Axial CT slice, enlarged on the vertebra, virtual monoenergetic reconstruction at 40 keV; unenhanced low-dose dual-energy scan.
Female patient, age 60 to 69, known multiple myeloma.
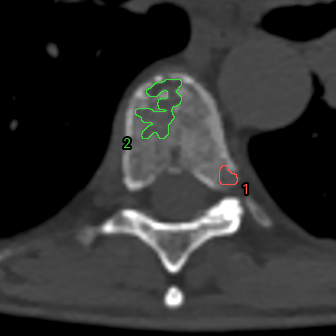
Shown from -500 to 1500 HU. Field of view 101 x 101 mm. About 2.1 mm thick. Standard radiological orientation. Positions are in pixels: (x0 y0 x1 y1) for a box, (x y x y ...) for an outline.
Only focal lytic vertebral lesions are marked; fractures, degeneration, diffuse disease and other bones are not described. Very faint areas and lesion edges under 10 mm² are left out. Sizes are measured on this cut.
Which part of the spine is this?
The slice lies in the thoracic spine.
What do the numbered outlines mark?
1. Focal lytic lesion, 6 x 5 mm, at (220 166 236 183).
2. Focal lytic lesion, 20 x 11 mm, outline (166 80 180 81 175 90 180 100 170 109 173 117 167 124 167 133 160 137 153 131 147 137 143 137 143 132 153 123 144 121 136 110 165 112 167 110 160 108 158 103 159 100 168 97 168 91 163 89 156 95 150 95 147 90).